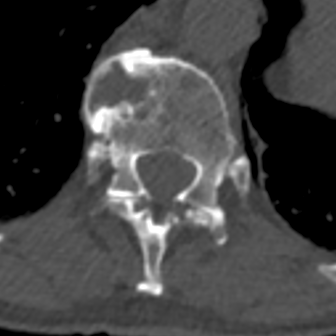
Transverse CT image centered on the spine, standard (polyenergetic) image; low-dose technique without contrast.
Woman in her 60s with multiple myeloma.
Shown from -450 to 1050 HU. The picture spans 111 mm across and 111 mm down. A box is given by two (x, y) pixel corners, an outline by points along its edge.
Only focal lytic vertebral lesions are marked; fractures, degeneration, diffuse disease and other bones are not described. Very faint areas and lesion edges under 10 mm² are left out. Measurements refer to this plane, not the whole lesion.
Thoracic spine.
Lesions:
| Label | Size on this cut | Position |
|---|---|---|
| lytic lesion | 19 x 14 mm, about 30 HU inside | (93, 64)-(148, 105) |
| lytic lesion | 5 x 4 mm | (181, 76)-(193, 88) |